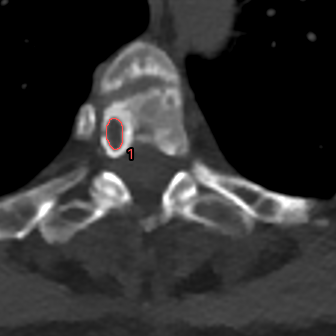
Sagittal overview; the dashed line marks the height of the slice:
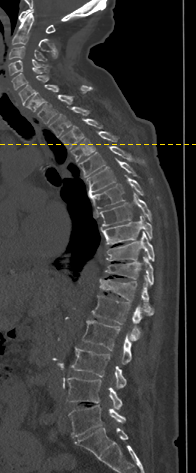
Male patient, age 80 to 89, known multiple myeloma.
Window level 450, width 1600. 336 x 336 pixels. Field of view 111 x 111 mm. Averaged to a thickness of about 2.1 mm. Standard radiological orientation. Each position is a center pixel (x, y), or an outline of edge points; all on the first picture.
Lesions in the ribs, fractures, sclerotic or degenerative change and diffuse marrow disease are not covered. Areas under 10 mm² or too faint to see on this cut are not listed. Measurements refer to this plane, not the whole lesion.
Top picture: transverse CT image centered on the spine, monoenergetic 40 keV image; low-dose technique without contrast.
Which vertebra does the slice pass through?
Levels in the slice: T3, T4 and T5.
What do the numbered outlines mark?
1. Focal lytic lesion, 10 mm, at center (114, 133).